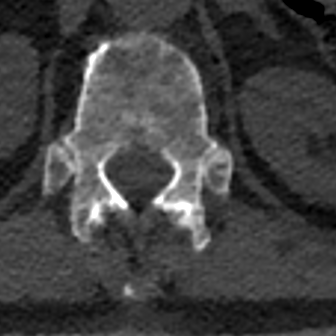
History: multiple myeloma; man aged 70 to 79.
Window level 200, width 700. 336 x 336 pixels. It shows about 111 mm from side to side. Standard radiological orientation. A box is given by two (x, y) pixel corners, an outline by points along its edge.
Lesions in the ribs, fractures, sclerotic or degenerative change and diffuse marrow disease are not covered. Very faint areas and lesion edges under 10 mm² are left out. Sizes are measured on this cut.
Axial CT slice, enlarged on the vertebra, monoenergetic 80 keV image; non-contrast, dual-layer spectral CT.
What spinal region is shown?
The slice lies in the thoracic spine.
The slice passes through T12.
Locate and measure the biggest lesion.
Osteolytic lesion, 12 mm, seen as 2 separate areas, of which the first was measured, (101, 47)-(130, 72) and (140, 63)-(153, 75).